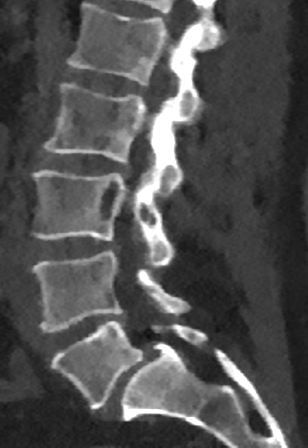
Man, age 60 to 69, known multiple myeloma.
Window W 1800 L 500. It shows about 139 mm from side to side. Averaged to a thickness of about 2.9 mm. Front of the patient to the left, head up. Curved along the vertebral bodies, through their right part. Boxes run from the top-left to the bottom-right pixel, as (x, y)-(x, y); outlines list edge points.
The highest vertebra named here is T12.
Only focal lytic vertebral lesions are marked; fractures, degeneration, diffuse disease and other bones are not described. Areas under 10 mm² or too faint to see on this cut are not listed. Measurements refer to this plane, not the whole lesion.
Sagittal reconstruction of a spine CT, 40 keV virtual monoenergetic image; non-contrast, dual-layer spectral CT.
The image shows T12 to L5.
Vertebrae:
T12: (129, 0)-(218, 48); L1: (69, 4)-(198, 121); L2: (45, 84)-(181, 194); L3: (32, 171)-(172, 265); L4: (34, 252)-(187, 331); L5: (51, 321)-(142, 408)
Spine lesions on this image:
[{"label": "osteolytic lesion", "size": "8 x 5 mm", "location": "(93, 137)-(109, 148)"},
{"label": "osteolytic lesion", "size": "17 x 6 mm", "location": "seen as 2 separate areas, of which the first was measured, (101, 183)-(116, 218) and (140, 208)-(154, 222)"},
{"label": "osteolytic lesion", "size": "6 x 3 mm", "location": "(106, 293)-(113, 305)"}]